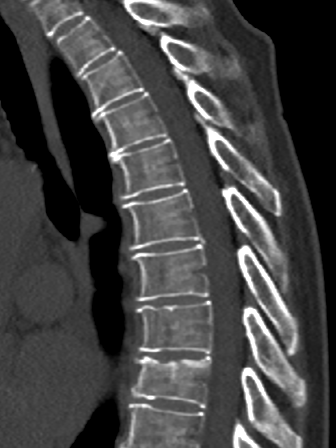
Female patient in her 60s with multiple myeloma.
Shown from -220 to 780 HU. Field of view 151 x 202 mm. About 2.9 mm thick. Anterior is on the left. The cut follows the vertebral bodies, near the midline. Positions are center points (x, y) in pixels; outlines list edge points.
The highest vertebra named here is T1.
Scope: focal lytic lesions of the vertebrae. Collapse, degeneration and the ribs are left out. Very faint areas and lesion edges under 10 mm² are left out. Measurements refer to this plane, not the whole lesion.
Sagittal CT reformat of the spine, standard (polyenergetic) image; low-dose technique without contrast.
Vertebrae in view: T1 to T10.
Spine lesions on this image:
[{"label": "lytic lesion", "size": "0.8 x 0.6 cm", "location": "center (187, 57)"},
{"label": "lytic lesion", "size": "0.7 x 0.3 cm", "location": "center (120, 136)"},
{"label": "lytic lesion", "size": "0.8 x 0.3 cm", "location": "center (140, 216)"},
{"label": "lytic lesion", "size": "0.6 x 0.4 cm", "location": "center (195, 425)"}]